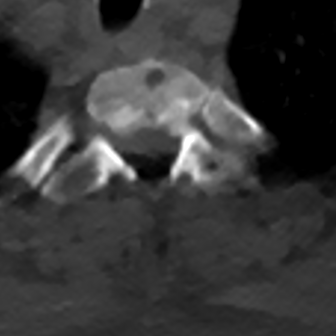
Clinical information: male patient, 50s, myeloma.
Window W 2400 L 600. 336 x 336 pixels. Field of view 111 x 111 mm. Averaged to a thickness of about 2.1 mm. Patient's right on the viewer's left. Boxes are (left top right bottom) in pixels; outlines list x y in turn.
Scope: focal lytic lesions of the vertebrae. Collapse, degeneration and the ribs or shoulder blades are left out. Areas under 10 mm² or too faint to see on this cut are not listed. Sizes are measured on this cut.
Axial CT of the spine, zoomed in, 40 keV virtual monoenergetic image; unenhanced low-dose dual-energy scan.
Thoracic spine.
Levels in the slice: T1 and T2.
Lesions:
0.7 x 0.5 cm focal osteolytic lesion, at (144 68 163 88).